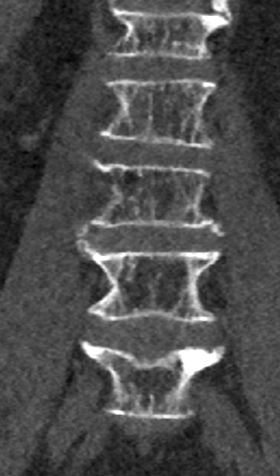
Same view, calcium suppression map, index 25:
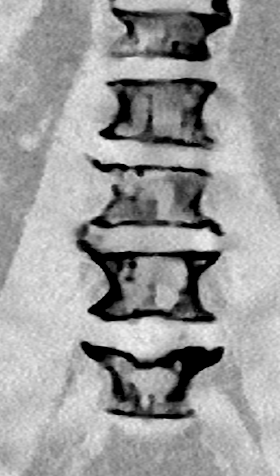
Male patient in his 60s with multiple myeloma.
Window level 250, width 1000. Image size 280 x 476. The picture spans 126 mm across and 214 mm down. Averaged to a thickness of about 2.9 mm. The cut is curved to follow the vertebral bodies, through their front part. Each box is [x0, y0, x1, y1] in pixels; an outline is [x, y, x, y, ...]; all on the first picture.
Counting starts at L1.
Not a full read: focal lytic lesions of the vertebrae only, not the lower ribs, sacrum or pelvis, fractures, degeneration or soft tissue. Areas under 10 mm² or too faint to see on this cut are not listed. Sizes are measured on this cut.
First image: spine CT, coronal reformat, standard (polyenergetic) image; low-dose technique without contrast.
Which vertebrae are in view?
The image shows L1 to L5.
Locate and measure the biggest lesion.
Osteolytic lesion, 32 mm, outline [141, 258, 153, 263, 184, 262, 186, 283, 178, 291, 178, 301, 171, 307, 161, 307, 155, 300, 155, 285, 161, 276, 160, 272, 148, 281, 149, 292, 141, 304, 135, 308, 127, 305, 129, 296, 120, 287, 118, 278, 127, 260, 126, 280, 131, 283, 135, 279, 137, 262].
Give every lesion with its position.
Osteolytic lesion, 16 mm, at [136, 23, 165, 49].
Osteolytic lesion, 23 mm, seen as 3 separate areas, of which the first was measured, [151, 89, 180, 136], [140, 101, 147, 110] and [185, 128, 191, 138].
Osteolytic lesion, 29 mm, outline [150, 170, 166, 172, 165, 180, 173, 185, 173, 202, 164, 219, 157, 219, 157, 201, 149, 190, 144, 186, 136, 186, 129, 193, 121, 190, 116, 180, 127, 171, 143, 177].
Osteolytic lesion, 32 mm, outline [141, 258, 153, 263, 184, 262, 186, 283, 178, 291, 178, 301, 171, 307, 161, 307, 155, 300, 155, 285, 161, 276, 160, 272, 148, 281, 149, 292, 141, 304, 135, 308, 127, 305, 129, 296, 120, 287, 118, 278, 127, 260, 126, 280, 131, 283, 135, 279, 137, 262].
Osteolytic lesion, 26 mm, seen as 2 separate areas, of which the first was measured, [122, 368, 178, 406] and [114, 357, 132, 367].